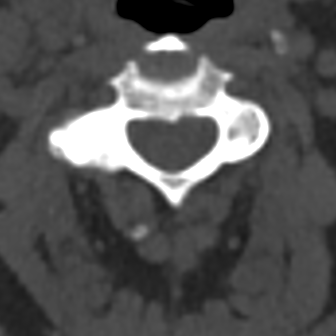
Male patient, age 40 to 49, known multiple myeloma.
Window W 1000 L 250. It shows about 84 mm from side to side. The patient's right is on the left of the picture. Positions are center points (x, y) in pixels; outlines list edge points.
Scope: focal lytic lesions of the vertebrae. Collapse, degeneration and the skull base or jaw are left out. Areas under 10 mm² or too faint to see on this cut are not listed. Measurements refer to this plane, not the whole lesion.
Spine CT, axial close-up, conventional image; non-contrast, dual-layer spectral CT.
Region: cervical spine.
Lesions:
No focal lytic lesion is marked on this image.